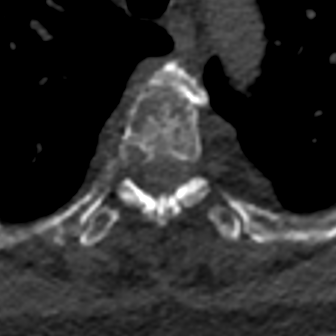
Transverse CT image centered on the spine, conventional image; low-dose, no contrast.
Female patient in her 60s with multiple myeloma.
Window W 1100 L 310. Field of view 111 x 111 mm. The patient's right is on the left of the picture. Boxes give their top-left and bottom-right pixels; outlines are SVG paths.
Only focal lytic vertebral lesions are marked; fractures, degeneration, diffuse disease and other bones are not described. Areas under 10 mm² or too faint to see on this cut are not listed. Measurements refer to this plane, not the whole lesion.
Thoracic spine.
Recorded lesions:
0.7 x 0.5 cm focal osteolytic lesion, at x1=128 y1=145 x2=144 y2=162. Focal osteolytic lesion, 1.3 x 0.7 cm, outline M146 98H156L159 101V111L156 116L146 115L141 129L135 132L131 128V122L136 117L140 104Z.
Total: two focal osteolytic lesions. Largest: 1.3 x 0.7 cm.